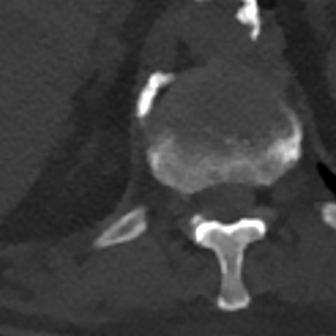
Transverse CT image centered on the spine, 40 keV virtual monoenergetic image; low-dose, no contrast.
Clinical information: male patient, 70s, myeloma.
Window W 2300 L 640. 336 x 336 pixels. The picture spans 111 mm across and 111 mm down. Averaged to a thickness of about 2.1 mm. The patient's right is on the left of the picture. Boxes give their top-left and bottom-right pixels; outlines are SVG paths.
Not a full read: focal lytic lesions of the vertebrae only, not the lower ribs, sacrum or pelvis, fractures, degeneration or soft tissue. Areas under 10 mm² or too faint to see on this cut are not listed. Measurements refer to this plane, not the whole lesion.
Region: thoracic and lumbar spine.
Spine lesions on this image:
No lytic lesion was outlined on this cut.